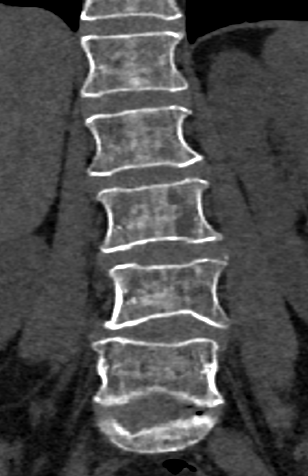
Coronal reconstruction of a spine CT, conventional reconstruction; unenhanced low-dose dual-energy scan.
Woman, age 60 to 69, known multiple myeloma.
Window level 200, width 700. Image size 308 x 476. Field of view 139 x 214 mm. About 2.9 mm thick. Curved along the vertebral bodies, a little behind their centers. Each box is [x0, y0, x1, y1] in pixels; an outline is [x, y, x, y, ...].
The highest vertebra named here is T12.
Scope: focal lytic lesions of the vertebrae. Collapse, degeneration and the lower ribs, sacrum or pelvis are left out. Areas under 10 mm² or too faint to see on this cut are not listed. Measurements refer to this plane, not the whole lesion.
Levels shown: T12 to L5.
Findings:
- 14 mm lytic lesion, at [112, 195, 128, 225]; mean about 80 HU.
- 25 mm lytic lesion, outline [169, 189, 175, 190, 187, 205, 192, 205, 195, 208, 195, 214, 193, 216, 194, 223, 191, 231, 195, 234, 194, 237, 179, 236, 177, 234, 177, 224, 175, 221, 181, 215, 178, 211, 182, 207, 180, 204, 168, 202]; mean about 50 HU.
- 11 mm lytic lesion, in 2 parts (size of the first), [190, 287, 210, 304] and [176, 286, 184, 296]; mean about 40 HU.
- 10 mm lytic lesion, at [103, 342, 113, 364].
- 8 mm lytic lesion, at [107, 376, 119, 391].
- 6 mm lytic lesion, at [181, 350, 191, 358].